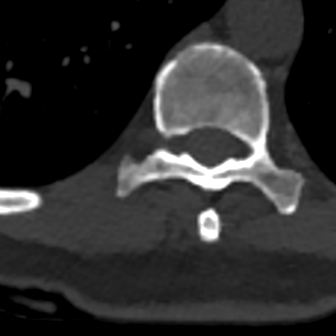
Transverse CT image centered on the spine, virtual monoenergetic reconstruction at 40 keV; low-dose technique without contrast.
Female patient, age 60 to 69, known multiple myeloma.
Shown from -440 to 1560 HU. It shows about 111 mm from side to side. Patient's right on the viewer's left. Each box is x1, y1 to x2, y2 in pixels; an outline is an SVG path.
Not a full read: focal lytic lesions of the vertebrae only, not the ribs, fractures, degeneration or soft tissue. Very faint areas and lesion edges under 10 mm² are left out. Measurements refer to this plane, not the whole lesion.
Region: thoracic spine.
Levels in the slice: T9 and T10.
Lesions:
No lytic lesion is recorded on this cut.